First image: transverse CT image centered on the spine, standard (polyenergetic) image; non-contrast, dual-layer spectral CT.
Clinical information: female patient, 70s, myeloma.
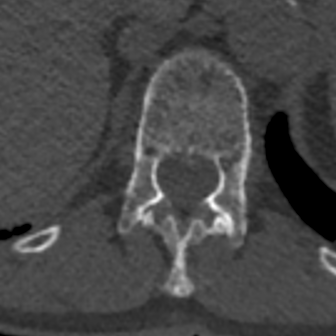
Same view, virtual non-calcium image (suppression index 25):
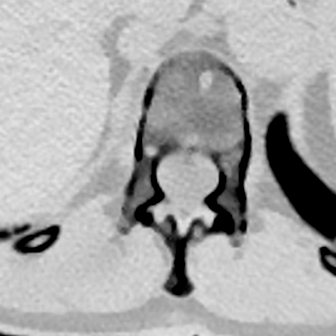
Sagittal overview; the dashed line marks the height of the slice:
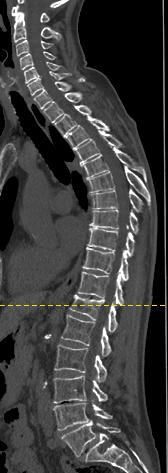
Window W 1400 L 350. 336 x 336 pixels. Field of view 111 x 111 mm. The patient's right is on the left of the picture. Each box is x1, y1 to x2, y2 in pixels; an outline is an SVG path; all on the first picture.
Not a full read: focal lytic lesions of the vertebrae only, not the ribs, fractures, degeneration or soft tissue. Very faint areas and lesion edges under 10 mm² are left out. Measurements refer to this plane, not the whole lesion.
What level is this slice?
Levels in the slice: T11 and T12.
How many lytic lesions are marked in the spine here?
One focal osteolytic lesion.
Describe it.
Focal osteolytic lesion, 0.7 x 0.4 cm, at x1=199 y1=73 x2=213 y2=93.